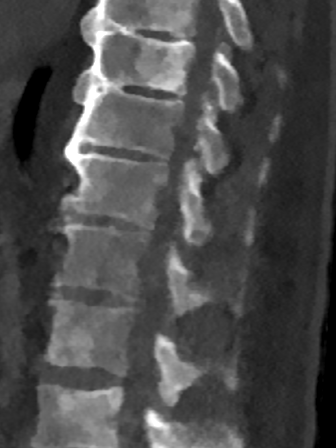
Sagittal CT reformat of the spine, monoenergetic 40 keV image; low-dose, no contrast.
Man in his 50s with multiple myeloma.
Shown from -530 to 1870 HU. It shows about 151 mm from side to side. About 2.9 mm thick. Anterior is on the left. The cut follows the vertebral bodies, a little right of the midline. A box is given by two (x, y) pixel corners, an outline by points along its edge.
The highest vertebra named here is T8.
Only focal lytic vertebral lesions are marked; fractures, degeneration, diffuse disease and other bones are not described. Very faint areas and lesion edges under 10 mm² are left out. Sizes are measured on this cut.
The image shows T8 to L2.
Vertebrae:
T8: (98, 0)-(253, 49)
T9: (74, 7)-(242, 109)
T10: (66, 87)-(269, 173)
T11: (61, 152)-(209, 244)
T12: (55, 224)-(240, 314)
L1: (46, 298)-(236, 405)
L2: (31, 384)-(242, 447)
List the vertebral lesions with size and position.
Focal lytic lesion, 6 x 4 mm, at (127, 43)-(138, 54).
In all, one focal lytic lesion on this image.